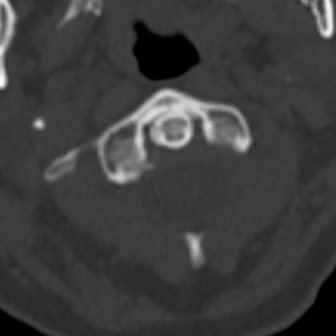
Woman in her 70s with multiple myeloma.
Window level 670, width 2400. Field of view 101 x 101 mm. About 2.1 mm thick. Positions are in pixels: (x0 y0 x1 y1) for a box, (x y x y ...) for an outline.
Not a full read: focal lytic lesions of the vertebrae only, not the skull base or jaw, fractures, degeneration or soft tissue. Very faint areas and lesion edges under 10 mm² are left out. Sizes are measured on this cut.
Axial CT of the spine, zoomed in, standard (polyenergetic) image; low-dose technique without contrast.
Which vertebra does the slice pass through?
Levels in the slice: C1 and C2.
C1 lies at (45 90 251 185).
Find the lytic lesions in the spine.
No focal lytic lesion is marked on this image.